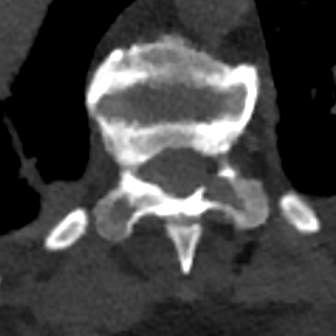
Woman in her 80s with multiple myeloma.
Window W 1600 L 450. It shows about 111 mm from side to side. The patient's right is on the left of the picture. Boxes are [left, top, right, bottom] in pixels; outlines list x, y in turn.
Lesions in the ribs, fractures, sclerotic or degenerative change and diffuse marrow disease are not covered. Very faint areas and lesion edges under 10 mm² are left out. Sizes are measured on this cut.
Axial CT of the spine, zoomed in, monoenergetic 40 keV image; low-dose, no contrast.
The slice lies in the thoracic spine.
Findings:
- 9 x 8 mm focal osteolytic lesion, at [111, 199, 135, 223].
- 14 x 8 mm focal osteolytic lesion, at [206, 179, 242, 209].